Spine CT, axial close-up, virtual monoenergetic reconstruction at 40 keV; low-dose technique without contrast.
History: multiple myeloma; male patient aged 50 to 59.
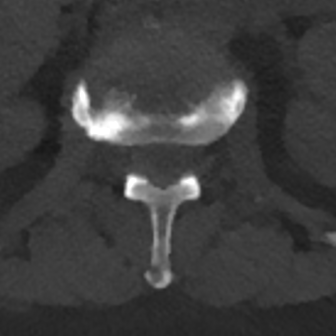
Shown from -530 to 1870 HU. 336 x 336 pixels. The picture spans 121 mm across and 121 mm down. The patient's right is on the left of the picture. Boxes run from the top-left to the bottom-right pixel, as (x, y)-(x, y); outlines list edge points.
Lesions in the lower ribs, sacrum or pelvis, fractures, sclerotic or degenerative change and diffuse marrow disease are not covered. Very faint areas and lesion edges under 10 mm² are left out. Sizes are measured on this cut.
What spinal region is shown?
Region: lumbar spine.
Vertebra: (73, 82)-(247, 287).
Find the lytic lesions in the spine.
No lytic lesion is recorded on this cut.